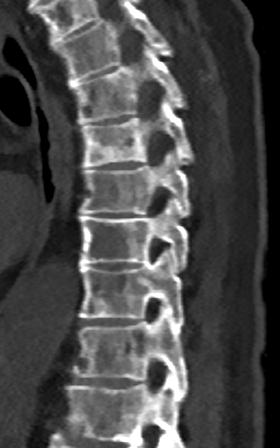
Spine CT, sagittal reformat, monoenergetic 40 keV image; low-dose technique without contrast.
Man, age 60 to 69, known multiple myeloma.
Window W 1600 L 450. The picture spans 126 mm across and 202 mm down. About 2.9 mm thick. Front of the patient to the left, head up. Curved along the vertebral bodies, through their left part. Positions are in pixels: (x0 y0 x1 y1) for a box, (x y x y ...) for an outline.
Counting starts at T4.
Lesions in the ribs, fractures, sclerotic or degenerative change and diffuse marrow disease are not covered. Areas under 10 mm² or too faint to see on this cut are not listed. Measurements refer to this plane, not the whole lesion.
The image shows T4 to L1.
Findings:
12 x 10 mm lytic lesion, at (49 2 72 26). Lytic lesion, 4 x 2 mm, at (88 55 93 64). 6 x 4 mm lytic lesion, at (83 105 91 117). 16 x 12 mm lytic lesion, at (88 179 117 206). Lytic lesion, 19 x 15 mm, at (88 223 123 257). 9 x 4 mm lytic lesion, at (116 274 126 292).
Total: six lytic lesions. Largest: 19 x 15 mm.